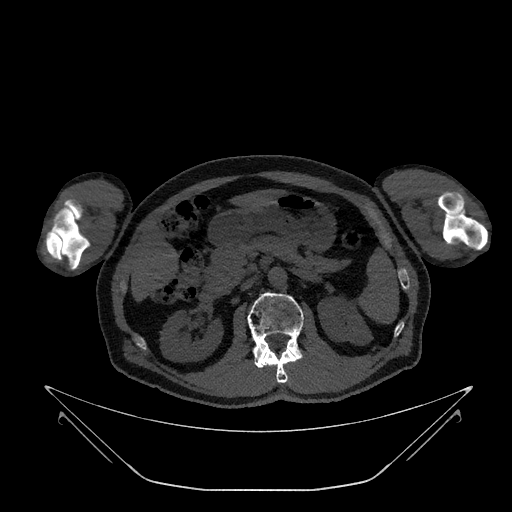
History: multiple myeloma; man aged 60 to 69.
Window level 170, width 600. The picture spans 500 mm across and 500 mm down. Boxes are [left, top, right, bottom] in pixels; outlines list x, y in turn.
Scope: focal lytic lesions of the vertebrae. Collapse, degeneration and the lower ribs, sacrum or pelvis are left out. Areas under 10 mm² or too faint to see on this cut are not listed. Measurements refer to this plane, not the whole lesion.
Axial CT slice of the trunk, virtual monoenergetic reconstruction at 80 keV; non-contrast, dual-layer spectral CT.
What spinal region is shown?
Lumbar spine.
The vertebra's cross-section is at [248, 293, 303, 366].
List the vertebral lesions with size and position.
Osteolytic lesion, 13 by 10 mm, at [251, 313, 260, 324].